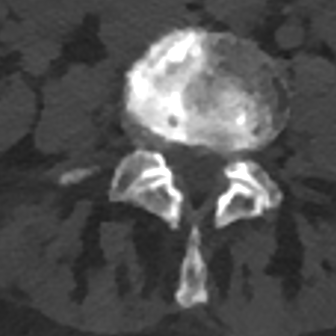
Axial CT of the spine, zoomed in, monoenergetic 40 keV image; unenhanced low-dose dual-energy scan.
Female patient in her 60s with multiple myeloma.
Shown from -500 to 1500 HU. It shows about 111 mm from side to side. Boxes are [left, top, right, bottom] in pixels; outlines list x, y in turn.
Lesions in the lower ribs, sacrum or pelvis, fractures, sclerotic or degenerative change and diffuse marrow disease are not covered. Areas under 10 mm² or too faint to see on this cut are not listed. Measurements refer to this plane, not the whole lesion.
Region: lumbar spine.
The slice cuts parts of L3 and L4.
Findings:
Focal lytic lesion, 12 mm, outline [274, 77, 280, 79, 289, 100, 288, 105, 282, 111, 278, 110, 278, 94, 272, 84].